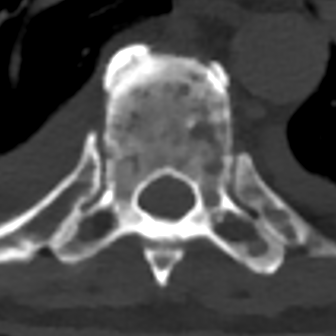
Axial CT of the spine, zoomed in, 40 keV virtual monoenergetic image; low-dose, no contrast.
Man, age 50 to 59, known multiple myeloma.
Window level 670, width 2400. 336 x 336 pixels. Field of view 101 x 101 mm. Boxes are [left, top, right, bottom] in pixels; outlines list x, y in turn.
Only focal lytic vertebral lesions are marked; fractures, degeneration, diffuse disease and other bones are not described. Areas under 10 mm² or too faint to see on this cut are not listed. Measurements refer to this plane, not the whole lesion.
Thoracic spine.
Vertebra: [52, 45, 283, 272].
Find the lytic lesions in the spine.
[{"label": "osteolytic lesion", "size": "8 x 6 mm", "location": "outline [200, 121, 205, 121, 216, 132, 215, 142, 196, 139, 192, 135, 192, 128]"},
{"label": "osteolytic lesion", "size": "6 x 4 mm", "location": "[205, 159, 222, 174]"}]